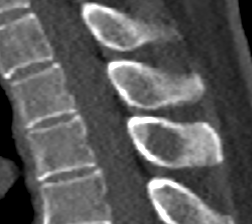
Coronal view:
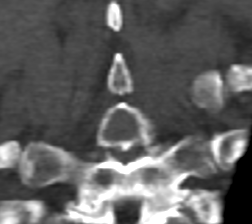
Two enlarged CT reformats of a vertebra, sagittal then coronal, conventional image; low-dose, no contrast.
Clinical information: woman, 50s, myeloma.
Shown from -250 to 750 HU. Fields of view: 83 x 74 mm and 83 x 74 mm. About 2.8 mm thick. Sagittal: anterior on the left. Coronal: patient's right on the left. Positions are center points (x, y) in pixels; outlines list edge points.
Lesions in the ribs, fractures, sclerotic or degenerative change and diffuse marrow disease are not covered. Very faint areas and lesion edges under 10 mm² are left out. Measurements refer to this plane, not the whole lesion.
Thoracic spine.
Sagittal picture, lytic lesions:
| Label | Size on this cut | Position |
|---|---|---|
| focal lytic lesion | 12 x 9 mm, about 50 HU inside | center (164, 142) |
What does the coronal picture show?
| Label | Size on this cut | Position |
|---|---|---|
| focal lytic lesion | 11 x 9 mm, about 50 HU inside | center (120, 126) |
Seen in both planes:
Sagittal center (164, 142) matches coronal center (120, 126); AP 10 mm, transverse 10 mm, craniocaudal 11 mm.